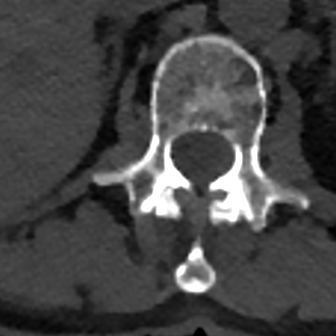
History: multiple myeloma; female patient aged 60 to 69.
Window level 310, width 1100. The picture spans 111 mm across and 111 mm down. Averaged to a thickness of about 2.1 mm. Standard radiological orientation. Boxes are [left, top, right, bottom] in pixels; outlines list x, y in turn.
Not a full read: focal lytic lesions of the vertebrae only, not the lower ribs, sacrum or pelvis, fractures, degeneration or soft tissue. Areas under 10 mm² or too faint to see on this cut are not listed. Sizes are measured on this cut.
Spine CT, axial close-up, monoenergetic 40 keV image; low-dose, no contrast.
Region: thoracic and lumbar spine.
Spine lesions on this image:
| Finding | Size | Location |
|---|---|---|
| focal lytic lesion | 9 x 6 mm | [177, 73, 195, 96] |
| focal lytic lesion | 12 x 10 mm | outline [232, 58, 247, 62, 255, 70, 256, 82, 251, 87, 240, 84, 227, 90, 223, 89, 228, 82, 236, 82, 244, 68, 242, 66, 237, 68, 236, 63, 230, 61] |
| focal lytic lesion | 6 x 3 mm | [252, 103, 262, 122] |